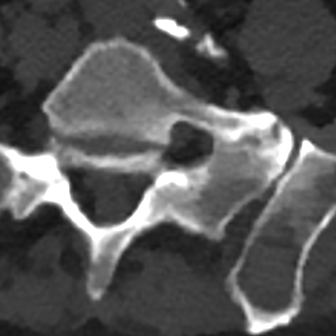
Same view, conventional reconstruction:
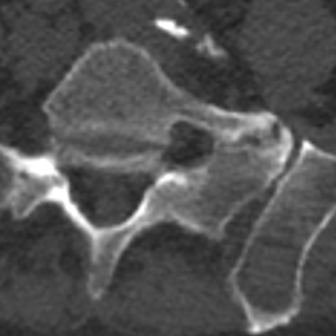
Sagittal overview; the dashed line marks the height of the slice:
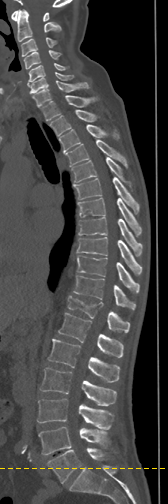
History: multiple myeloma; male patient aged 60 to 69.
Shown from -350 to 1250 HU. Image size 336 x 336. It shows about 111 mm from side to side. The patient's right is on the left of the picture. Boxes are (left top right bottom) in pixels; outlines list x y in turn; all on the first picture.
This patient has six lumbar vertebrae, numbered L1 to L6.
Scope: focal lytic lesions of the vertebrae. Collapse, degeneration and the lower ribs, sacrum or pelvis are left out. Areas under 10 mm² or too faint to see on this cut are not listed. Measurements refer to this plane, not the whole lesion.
Top picture: transverse CT image centered on the spine, virtual monoenergetic reconstruction at 40 keV; non-contrast, dual-layer spectral CT.
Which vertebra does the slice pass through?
This is L6.
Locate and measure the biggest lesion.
No lytic lesion was outlined on this cut.